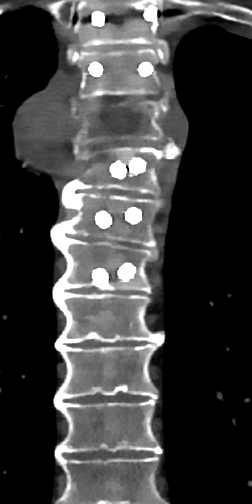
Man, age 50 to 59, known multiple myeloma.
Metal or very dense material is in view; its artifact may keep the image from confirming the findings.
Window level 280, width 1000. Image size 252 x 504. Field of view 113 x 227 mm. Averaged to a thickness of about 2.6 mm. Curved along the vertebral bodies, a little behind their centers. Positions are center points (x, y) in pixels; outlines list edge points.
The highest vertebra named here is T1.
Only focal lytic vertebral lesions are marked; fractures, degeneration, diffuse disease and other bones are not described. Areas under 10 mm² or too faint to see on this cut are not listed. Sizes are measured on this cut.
Coronal reconstruction of a spine CT, virtual monoenergetic reconstruction at 40 keV; low-dose, no contrast.
The image shows T1 to T10.
Spine lesions on this image:
No focal lytic lesion is marked on this image.